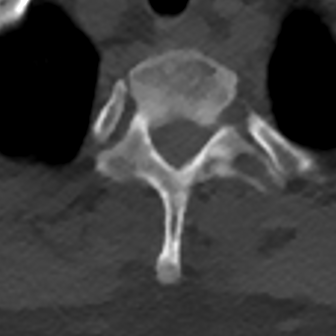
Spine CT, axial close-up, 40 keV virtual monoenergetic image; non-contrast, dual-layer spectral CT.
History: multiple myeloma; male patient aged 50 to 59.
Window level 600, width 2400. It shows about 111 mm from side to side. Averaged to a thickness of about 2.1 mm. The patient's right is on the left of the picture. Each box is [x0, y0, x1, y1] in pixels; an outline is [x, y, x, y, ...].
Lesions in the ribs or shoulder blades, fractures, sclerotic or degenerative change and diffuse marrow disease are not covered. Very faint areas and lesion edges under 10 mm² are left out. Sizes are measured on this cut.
Thoracic spine.
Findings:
No lytic lesion is recorded on this cut.